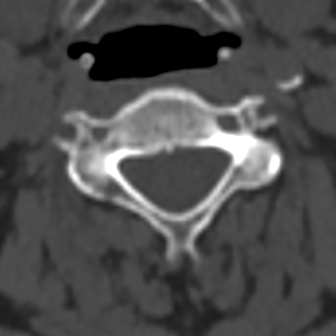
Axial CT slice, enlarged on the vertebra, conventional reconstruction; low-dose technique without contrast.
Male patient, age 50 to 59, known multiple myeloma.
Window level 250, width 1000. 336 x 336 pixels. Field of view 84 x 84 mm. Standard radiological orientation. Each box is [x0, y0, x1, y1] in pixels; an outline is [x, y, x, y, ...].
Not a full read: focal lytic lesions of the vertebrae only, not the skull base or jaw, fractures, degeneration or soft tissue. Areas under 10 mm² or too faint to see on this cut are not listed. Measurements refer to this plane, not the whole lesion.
The slice lies in the cervical spine.
Vertebra: [57, 88, 281, 259].
Lesions:
No focal lytic lesion is marked on this image.